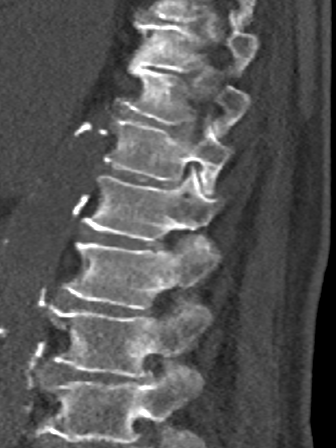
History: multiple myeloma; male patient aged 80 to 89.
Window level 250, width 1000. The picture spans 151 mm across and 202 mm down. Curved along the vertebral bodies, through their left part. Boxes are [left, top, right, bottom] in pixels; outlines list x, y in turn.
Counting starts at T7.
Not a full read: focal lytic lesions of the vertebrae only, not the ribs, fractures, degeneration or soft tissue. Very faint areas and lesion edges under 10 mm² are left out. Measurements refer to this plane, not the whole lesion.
Sagittal CT reformat of the spine, conventional image; low-dose, no contrast.
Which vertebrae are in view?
Vertebrae in view: T7 to L3.
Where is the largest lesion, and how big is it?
5 x 3 mm osteolytic lesion, at [195, 211, 204, 220].